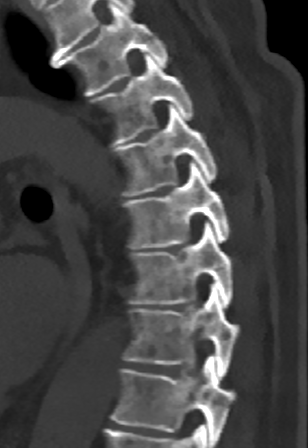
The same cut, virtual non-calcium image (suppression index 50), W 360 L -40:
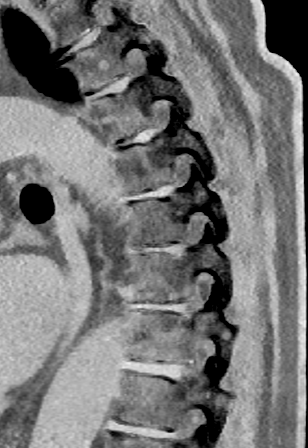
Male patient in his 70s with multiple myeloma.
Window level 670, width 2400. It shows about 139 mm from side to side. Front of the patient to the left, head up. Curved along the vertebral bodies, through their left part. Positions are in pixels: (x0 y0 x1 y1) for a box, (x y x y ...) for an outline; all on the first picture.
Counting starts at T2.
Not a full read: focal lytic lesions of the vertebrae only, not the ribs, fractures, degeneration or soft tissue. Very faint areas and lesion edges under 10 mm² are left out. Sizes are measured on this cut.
First image: spine CT, sagittal reformat, virtual monoenergetic reconstruction at 40 keV; low-dose technique without contrast.
The image shows T2 to T10.
Findings:
5 mm lytic lesion, at (98 61 108 70).
Total: one lytic lesion.